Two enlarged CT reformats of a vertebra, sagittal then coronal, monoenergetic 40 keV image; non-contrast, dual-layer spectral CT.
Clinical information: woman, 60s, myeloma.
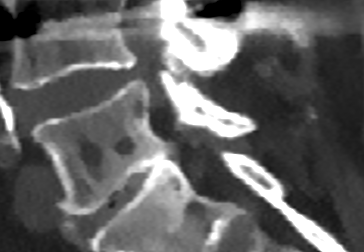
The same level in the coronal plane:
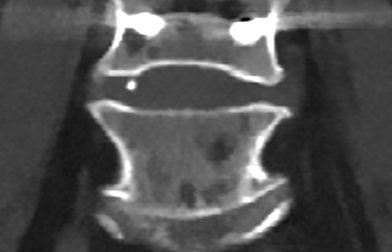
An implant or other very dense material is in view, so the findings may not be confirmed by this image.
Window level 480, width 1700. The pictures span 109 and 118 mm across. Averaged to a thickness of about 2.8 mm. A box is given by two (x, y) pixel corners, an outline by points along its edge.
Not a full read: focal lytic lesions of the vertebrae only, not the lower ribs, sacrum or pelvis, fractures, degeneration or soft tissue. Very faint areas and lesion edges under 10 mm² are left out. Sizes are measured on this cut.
Lumbar spine.
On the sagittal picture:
[{"label": "lytic lesion", "size": "0.5 x 0.4 cm", "location": "(77, 179)-(89, 195)"},
{"label": "lytic lesion", "size": "1.3 x 0.7 cm", "location": "(79, 138)-(101, 179)"},
{"label": "lytic lesion", "size": "0.6 x 0.5 cm", "location": "(115, 137)-(135, 154)"}]
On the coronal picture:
[{"label": "lytic lesion", "size": "0.7 x 0.5 cm", "location": "(125, 31)-(144, 53)"},
{"label": "lytic lesion", "size": "0.4 x 0.3 cm", "location": "(147, 46)-(158, 57)"},
{"label": "lytic lesion", "size": "0.7 x 0.4 cm", "location": "in 2 parts (size of the first), (179, 182)-(194, 205) and (207, 179)-(226, 193)"},
{"label": "lytic lesion", "size": "0.9 x 0.6 cm", "location": "(209, 134)-(233, 163)"}]
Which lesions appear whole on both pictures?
Sagittal (79, 138)-(101, 179) matches coronal (209, 134)-(233, 163); AP 7 mm, transverse 7 mm, craniocaudal 12 mm.